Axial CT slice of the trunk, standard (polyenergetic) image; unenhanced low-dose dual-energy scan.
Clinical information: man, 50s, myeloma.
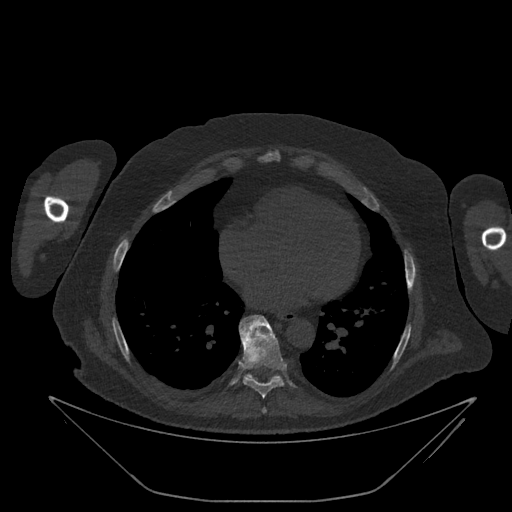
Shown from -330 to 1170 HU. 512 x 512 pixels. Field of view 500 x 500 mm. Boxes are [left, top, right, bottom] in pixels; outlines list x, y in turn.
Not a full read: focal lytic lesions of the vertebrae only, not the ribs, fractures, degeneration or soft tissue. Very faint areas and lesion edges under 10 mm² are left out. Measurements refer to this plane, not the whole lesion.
The slice lies in the thoracic spine.
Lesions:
No focal lytic lesion is marked on this image.